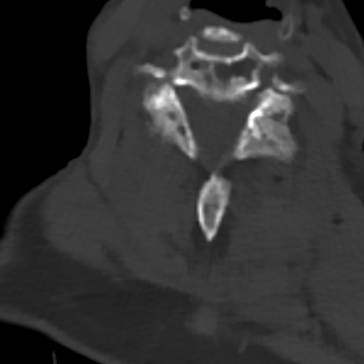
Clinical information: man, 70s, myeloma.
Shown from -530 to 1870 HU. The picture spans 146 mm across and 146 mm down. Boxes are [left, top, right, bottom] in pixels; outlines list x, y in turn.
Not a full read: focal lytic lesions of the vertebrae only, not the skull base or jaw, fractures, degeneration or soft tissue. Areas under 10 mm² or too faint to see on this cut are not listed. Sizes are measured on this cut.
Transverse CT image centered on the spine, monoenergetic 40 keV image; low-dose, no contrast.
Region: cervical spine.
Levels in the slice: C4, C5, C6 and C7.
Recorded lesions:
18 by 9 mm lytic lesion, at [214, 58, 257, 81].